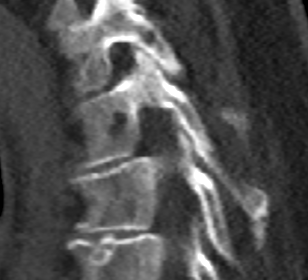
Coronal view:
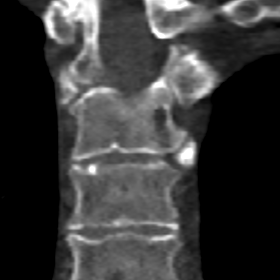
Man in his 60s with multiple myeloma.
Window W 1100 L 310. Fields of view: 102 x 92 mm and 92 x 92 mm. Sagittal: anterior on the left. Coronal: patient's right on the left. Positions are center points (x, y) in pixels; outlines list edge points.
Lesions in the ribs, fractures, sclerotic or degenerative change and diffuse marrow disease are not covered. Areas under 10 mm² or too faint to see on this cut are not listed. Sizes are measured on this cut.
Spine CT, one level in sagittal and coronal reformats, conventional image; non-contrast, dual-layer spectral CT.
Region: thoracic spine.
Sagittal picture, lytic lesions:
[{"label": "lytic lesion", "size": "9 x 5 mm", "location": "outline (117, 113) (124, 114) (126, 122) (118, 136) (113, 137) (107, 133) (107, 127) (115, 122)"}]
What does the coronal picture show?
[{"label": "lytic lesion", "size": "8 x 5 mm", "location": "center (159, 119)"},
{"label": "lytic lesion", "size": "partly visible", "location": "center (113, 274)"}]
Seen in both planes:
The lesion at center (116, 125) (sagittal) is the one at center (159, 119) (coronal).